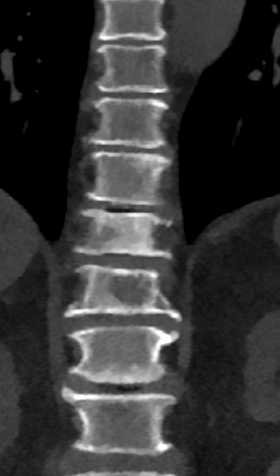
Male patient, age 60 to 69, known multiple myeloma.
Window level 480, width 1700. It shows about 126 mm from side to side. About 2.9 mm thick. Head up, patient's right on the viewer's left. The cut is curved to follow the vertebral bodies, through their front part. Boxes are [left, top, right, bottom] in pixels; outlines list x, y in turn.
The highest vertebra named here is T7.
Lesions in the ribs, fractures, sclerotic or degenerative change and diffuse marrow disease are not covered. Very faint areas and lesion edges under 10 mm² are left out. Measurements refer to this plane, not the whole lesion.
Coronal reconstruction of a spine CT, virtual monoenergetic reconstruction at 40 keV; low-dose technique without contrast.
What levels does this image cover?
The image shows T7 to L3.
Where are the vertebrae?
T7: [99, 0, 166, 39]; T8: [95, 45, 168, 93]; T9: [91, 98, 166, 147]; T10: [87, 152, 170, 204]; T11: [76, 209, 170, 257]; T12: [65, 265, 181, 319]; L1: [70, 327, 178, 383]; L2: [62, 388, 174, 455]; L3: [75, 472, 171, 475]
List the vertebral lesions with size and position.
- 19 x 12 mm osteolytic lesion, at [110, 276, 150, 304].